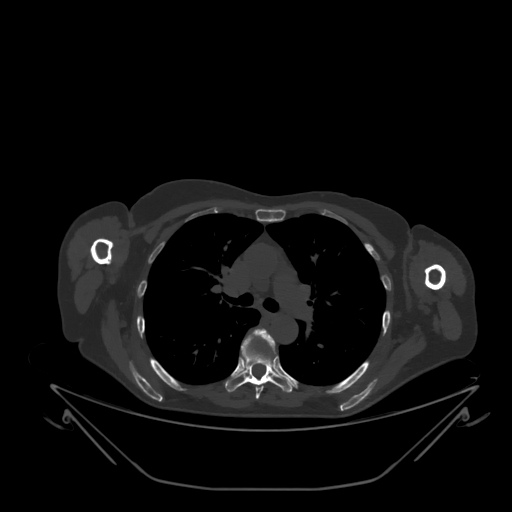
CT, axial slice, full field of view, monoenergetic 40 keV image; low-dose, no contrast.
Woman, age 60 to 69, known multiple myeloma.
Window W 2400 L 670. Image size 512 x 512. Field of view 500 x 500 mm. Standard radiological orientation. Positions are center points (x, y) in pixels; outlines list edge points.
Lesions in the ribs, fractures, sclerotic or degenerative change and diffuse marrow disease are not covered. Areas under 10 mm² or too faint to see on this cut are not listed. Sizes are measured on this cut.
The slice lies in the thoracic spine.
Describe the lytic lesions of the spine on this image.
No lytic lesion is recorded on this cut.